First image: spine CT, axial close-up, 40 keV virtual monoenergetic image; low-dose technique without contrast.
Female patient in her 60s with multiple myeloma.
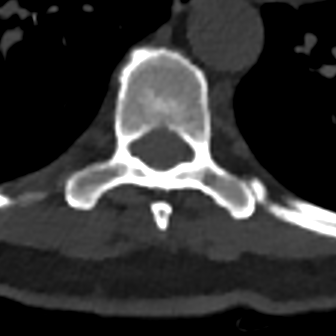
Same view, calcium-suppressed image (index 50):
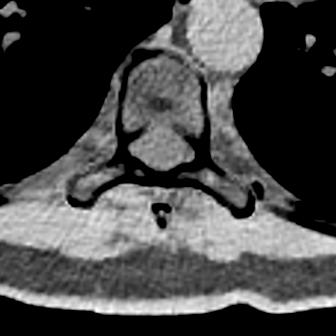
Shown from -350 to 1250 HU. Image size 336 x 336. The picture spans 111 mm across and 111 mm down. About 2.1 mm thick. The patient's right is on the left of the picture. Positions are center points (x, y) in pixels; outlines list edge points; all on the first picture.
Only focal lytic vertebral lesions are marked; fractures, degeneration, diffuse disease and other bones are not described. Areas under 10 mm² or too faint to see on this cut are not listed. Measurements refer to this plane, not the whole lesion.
The slice lies in the thoracic spine.
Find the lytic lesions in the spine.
No lytic lesion is recorded on this cut.